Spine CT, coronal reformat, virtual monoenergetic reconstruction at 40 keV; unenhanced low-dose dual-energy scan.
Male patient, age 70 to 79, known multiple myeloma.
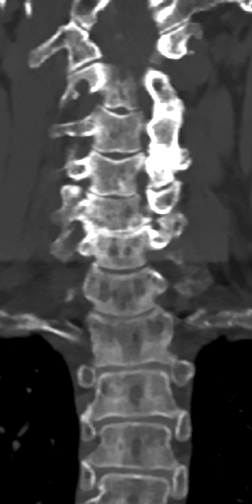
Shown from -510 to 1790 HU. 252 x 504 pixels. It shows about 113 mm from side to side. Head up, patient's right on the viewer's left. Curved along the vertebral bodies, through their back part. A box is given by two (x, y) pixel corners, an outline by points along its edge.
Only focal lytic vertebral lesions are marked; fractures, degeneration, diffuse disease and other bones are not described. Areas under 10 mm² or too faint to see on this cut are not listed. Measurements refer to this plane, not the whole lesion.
Levels shown: C1 to T4.
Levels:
C1: (28, 20)-(201, 72); C2: (61, 62)-(181, 109); C3: (50, 105)-(188, 158); C4: (62, 149)-(190, 195); C5: (52, 180)-(181, 232); C6: (50, 214)-(186, 269); C7: (65, 261)-(211, 315); T1: (87, 306)-(172, 367); T2: (87, 370)-(178, 419); T3: (90, 423)-(176, 469); T4: (85, 474)-(170, 503)
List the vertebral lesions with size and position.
5 mm lytic lesion, at (108, 246)-(118, 255). Lytic lesion, 11 mm, at (99, 281)-(117, 302). Lytic lesion, 7 mm, at (134, 280)-(142, 294). 7 mm lytic lesion, at (148, 320)-(162, 332). Lytic lesion, 6 mm, at (102, 381)-(106, 393). Lytic lesion, 5 mm, at (102, 493)-(110, 501).
Total: six lytic lesions. The largest measures 11 mm.